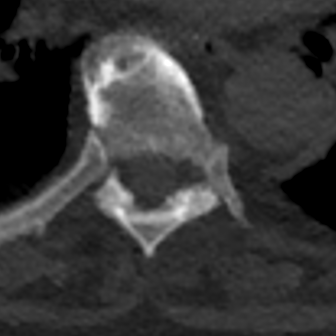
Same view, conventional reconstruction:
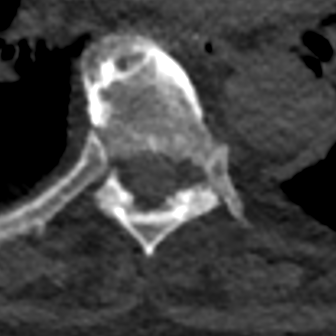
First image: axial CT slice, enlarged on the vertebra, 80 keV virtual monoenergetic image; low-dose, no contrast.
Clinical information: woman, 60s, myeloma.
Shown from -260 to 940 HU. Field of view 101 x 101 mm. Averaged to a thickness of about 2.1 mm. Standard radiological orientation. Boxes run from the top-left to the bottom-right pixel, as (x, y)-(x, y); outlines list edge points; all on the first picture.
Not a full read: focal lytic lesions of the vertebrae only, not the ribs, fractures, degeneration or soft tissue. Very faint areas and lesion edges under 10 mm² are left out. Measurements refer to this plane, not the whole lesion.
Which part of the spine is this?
Thoracic spine.
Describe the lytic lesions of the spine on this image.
No lytic lesion is recorded on this cut.